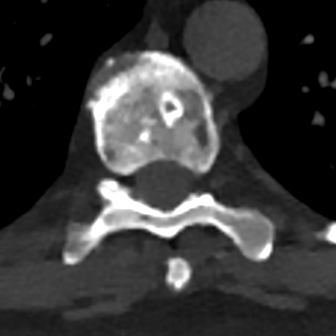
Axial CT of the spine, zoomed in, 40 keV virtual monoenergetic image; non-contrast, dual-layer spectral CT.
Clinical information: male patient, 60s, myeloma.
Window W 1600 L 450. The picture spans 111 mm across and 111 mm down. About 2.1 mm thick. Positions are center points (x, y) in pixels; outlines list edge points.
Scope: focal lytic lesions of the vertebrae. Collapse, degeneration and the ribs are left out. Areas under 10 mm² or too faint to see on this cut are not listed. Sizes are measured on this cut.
Thoracic spine.
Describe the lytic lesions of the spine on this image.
| Finding | Size | Location |
|---|---|---|
| osteolytic lesion | 0.8 x 0.4 cm | center (200, 136) |